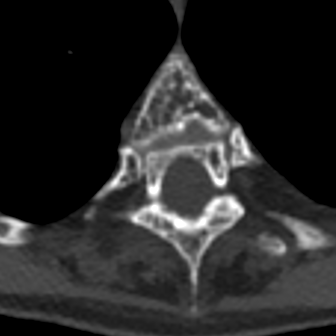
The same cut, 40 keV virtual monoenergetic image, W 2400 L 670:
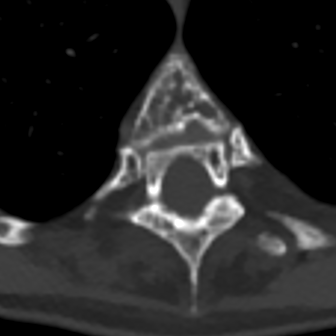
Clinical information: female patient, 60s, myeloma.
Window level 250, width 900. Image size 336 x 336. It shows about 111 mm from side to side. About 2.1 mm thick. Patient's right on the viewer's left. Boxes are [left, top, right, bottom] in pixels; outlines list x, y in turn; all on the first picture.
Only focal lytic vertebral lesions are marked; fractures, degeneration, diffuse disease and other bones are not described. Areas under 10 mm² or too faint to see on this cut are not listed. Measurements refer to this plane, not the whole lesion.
First image: axial CT of the spine, zoomed in, 80 keV virtual monoenergetic image; low-dose, no contrast.
Region: thoracic spine.
Spine lesions on this image:
| Finding | Size | Location |
|---|---|---|
| focal lytic lesion | 18 x 8 mm | seen as 3 separate areas, of which the first was measured, outline [174, 72, 181, 73, 181, 90, 189, 93, 190, 99, 171, 110, 169, 120, 163, 124, 161, 118, 167, 111, 172, 98, 171, 93, 176, 87], [186, 101, 216, 115] and [150, 97, 160, 124] |